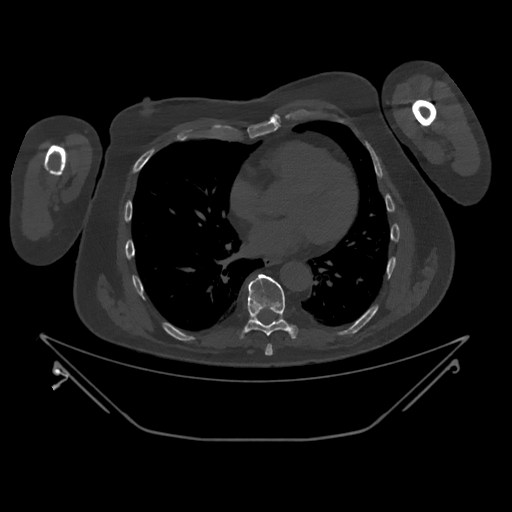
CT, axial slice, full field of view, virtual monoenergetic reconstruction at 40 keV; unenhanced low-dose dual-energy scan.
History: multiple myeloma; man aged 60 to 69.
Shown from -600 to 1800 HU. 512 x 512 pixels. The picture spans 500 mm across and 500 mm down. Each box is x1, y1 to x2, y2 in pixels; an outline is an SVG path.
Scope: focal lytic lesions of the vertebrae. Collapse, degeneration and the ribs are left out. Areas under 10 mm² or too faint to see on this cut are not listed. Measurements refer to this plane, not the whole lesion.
The slice lies in the thoracic spine.
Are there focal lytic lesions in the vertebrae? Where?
- Focal osteolytic lesion, 34 mm, outline M262 279H264L265 281L267 280L277 286L279 289V293L281 295L279 298L282 302H280L278 298L277 300L276 296L274 297V301L272 299L271 301V299H269L268 296L266 298V296L263 294L261 298V294L264 293V289L262 288L261 291L260 288L258 289L257 285L256 290L254 292L255 289L252 288V285L257 281L259 282L261 287L263 284Z.